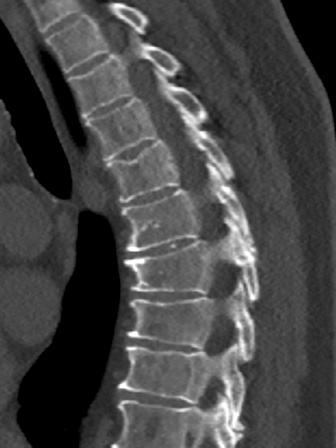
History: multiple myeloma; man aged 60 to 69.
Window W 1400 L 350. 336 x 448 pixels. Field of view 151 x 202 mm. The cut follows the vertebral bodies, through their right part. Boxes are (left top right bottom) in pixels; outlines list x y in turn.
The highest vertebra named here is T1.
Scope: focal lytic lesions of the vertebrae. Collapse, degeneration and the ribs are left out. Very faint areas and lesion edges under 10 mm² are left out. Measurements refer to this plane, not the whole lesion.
Spine CT, sagittal reformat, standard (polyenergetic) image; low-dose technique without contrast.
The image shows T1 to T10.
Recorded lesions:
Focal osteolytic lesion, 12 mm, at (109 116 121 142). Focal osteolytic lesion, 12 mm, at (146 417 160 441). Focal osteolytic lesion, 7 mm, at (187 432 193 446).
In all, three focal osteolytic lesions on this image.